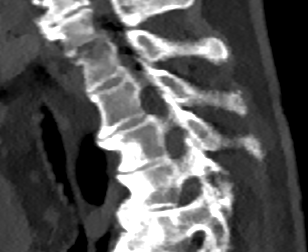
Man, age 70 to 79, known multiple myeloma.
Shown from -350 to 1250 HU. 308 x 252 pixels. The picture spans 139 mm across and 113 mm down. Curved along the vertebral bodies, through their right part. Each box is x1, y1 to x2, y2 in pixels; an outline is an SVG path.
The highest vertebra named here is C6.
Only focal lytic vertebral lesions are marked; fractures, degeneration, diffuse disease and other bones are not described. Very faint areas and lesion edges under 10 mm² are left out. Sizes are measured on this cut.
Sagittal CT reformat of the spine, monoenergetic 40 keV image; low-dose, no contrast.
Levels shown: C6 to T5.
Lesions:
0.5 x 0.3 cm focal lytic lesion, at x1=208 y1=175 x2=215 y2=185. Focal lytic lesion, partly visible, at x1=176 y1=239 x2=189 y2=251.
In all, two focal lytic lesions on this image.